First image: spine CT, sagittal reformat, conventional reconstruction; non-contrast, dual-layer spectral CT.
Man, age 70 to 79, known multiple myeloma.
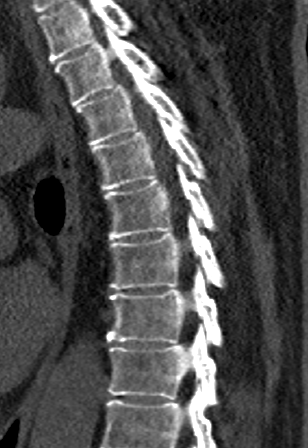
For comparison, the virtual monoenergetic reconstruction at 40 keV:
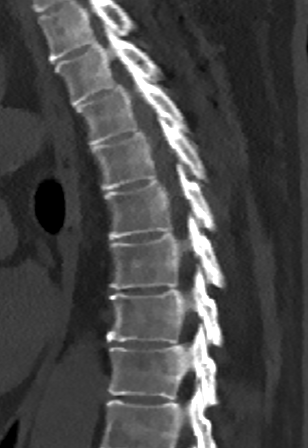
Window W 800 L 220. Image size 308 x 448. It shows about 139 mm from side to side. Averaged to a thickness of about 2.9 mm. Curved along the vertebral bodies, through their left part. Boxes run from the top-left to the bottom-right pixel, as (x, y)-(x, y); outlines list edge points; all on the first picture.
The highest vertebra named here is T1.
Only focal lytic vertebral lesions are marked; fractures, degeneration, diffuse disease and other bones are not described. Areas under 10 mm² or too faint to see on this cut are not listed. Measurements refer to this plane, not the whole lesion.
Levels shown: T1 to T10.
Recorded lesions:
[{"label": "focal lytic lesion", "size": "7 x 5 mm", "location": "(120, 256)-(130, 270)"}]